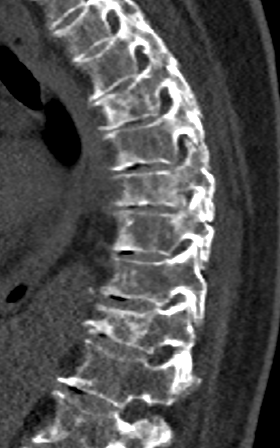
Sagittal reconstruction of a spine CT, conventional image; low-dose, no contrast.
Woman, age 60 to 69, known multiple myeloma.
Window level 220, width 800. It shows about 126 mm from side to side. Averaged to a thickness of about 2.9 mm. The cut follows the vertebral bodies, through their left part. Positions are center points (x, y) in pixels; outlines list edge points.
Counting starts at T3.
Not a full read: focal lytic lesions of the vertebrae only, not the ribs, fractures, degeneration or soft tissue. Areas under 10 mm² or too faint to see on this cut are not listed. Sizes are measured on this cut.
The image shows T3 to L1.
Spine lesions on this image:
Partly visible focal osteolytic lesion, at center (59, 5). Focal osteolytic lesion, 1.0 x 0.6 cm, at center (83, 35); attenuation near 90 HU. Focal osteolytic lesion, 1.0 x 0.8 cm, at center (138, 103); attenuation near 110 HU. 0.9 x 0.7 cm focal osteolytic lesion, at center (149, 141). Focal osteolytic lesion, 0.5 x 0.3 cm, at center (133, 179). Focal osteolytic lesion, 1.4 x 0.9 cm, at center (138, 231); attenuation near 70 HU. Focal osteolytic lesion, 1.4 x 1.0 cm, at center (165, 235); attenuation near 80 HU. 1.2 x 0.8 cm focal osteolytic lesion, at center (158, 276); attenuation near 40 HU. Focal osteolytic lesion, 1.8 x 1.1 cm, seen as 2 separate areas, of which the first was measured, outline (158, 317) (169, 322) (176, 330) (172, 335) (165, 334) (162, 339) (153, 344) (153, 347) (144, 348) (138, 341) (147, 333) (152, 321) and center (122, 331); attenuation near 80 HU. Focal osteolytic lesion, 2.1 x 1.4 cm, at center (141, 379); attenuation near 30 HU.
In all, ten focal osteolytic lesions on this image.